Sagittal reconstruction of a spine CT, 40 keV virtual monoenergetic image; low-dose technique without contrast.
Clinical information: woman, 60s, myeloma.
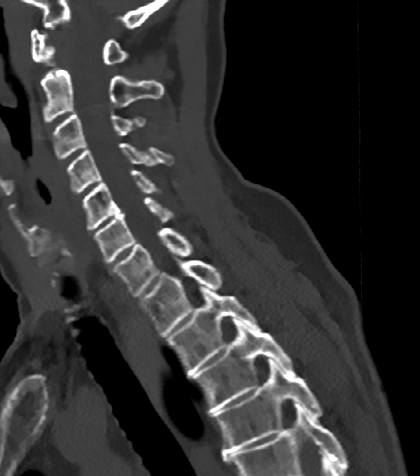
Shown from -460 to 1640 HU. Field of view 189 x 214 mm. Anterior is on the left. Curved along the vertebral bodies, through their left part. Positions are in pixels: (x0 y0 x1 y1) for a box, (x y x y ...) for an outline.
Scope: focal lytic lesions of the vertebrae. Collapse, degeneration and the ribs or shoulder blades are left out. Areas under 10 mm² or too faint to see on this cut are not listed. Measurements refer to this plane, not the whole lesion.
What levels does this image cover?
Levels shown: C1 to T6.
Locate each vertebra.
C1: (31 30 126 63); C2: (40 70 163 119); C3: (53 113 144 157); C4: (66 144 172 192); C5: (83 171 153 229); C6: (94 197 170 262); C7: (112 228 192 295); T1: (142 261 222 334); T2: (168 289 255 374); T3: (192 319 291 408); T4: (212 359 321 452); T5: (222 403 347 475); T6: (322 458 339 475)
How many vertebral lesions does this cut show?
Four osteolytic lesions.
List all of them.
Osteolytic lesion, 8 x 4 mm, at (61 122 74 134).
Osteolytic lesion, 6 x 4 mm, at (134 251 143 263).
Osteolytic lesion, 11 x 4 mm, at (147 303 165 321).
Osteolytic lesion, 9 x 8 mm, at (197 313 214 332).